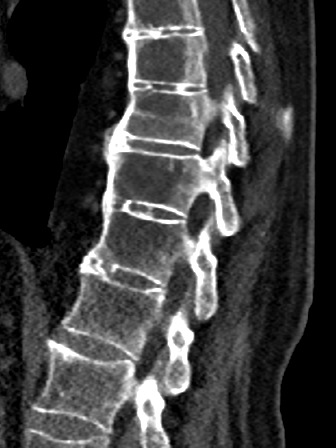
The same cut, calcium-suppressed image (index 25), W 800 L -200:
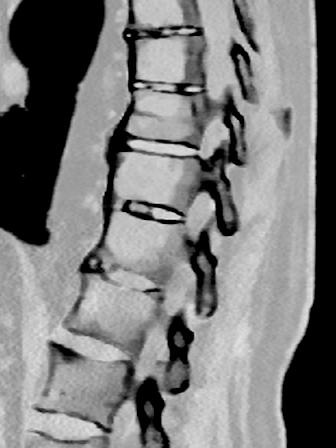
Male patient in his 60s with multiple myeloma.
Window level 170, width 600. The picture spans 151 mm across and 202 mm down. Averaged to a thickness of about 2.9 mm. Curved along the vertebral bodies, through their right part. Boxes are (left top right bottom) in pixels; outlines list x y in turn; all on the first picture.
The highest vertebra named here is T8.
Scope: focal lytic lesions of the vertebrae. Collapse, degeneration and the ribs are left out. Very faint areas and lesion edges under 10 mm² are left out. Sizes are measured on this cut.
Top picture: sagittal reconstruction of a spine CT, conventional image; non-contrast, dual-layer spectral CT.
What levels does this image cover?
Levels shown: T8 to L3.
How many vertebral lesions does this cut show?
Six focal lytic lesions.
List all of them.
- Focal lytic lesion, partly visible, at (133 0 182 26).
- Focal lytic lesion, 25 x 19 mm, outline (174 39 181 39 184 44 182 48 184 62 180 77 174 81 143 78 137 66 140 48 153 40 172 41).
- Focal lytic lesion, 17 x 11 mm, at (140 93 178 117).
- Focal lytic lesion, 33 x 22 mm, outline (125 153 166 157 169 159 167 169 170 172 174 170 175 160 182 161 182 174 171 185 167 202 155 203 136 195 125 198 118 194 114 180 118 178).
- Focal lytic lesion, 28 x 23 mm, outline (117 212 125 212 137 219 164 225 164 244 153 247 153 244 149 243 147 250 143 251 134 263 121 263 107 246 107 233).
- Focal lytic lesion, 34 x 22 mm, outline (91 276 107 284 127 288 129 293 149 296 154 301 149 316 131 332 125 331 121 338 105 331 94 321 91 312 88 318 82 319 81 301 90 288).